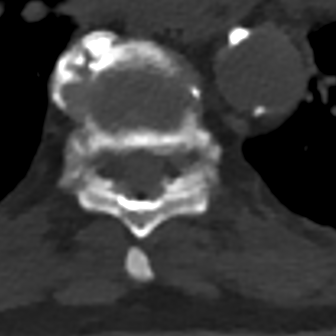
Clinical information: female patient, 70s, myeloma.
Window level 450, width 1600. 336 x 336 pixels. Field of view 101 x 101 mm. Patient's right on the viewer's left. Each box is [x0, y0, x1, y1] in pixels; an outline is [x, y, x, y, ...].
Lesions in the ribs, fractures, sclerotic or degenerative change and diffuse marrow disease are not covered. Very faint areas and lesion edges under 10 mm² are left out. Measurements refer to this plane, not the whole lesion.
Transverse CT image centered on the spine, monoenergetic 40 keV image; unenhanced low-dose dual-energy scan.
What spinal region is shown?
The slice lies in the thoracic spine.
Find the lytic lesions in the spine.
No lytic lesion is recorded on this cut.